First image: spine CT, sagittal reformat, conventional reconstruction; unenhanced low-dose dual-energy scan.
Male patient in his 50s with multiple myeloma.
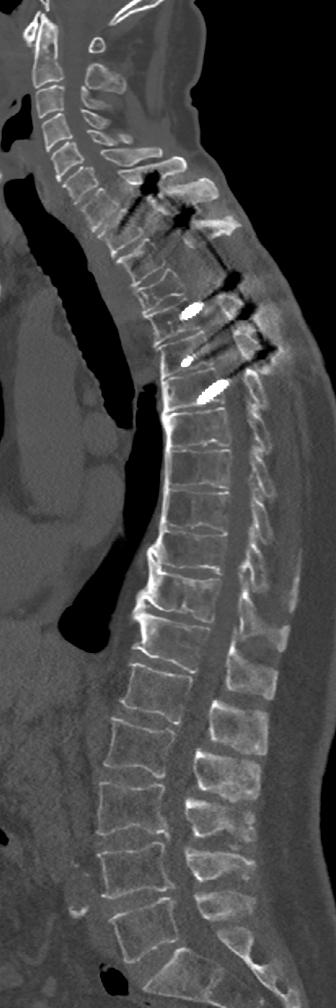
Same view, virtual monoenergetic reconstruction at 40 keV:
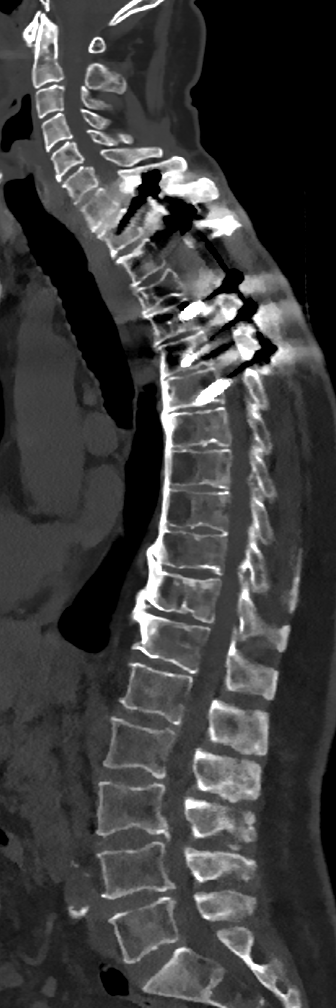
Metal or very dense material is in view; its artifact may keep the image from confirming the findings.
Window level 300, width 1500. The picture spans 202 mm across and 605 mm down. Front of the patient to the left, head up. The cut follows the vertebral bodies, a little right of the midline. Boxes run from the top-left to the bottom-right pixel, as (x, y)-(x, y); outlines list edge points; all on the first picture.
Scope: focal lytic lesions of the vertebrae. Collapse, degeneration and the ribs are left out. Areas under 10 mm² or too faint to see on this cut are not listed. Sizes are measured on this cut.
Levels shown: C1 to L5.
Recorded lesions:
0.6 x 0.5 cm lytic lesion, seen as 2 separate areas, of which the first was measured, (37, 56)-(45, 64) and (48, 44)-(53, 53). 0.6 x 0.3 cm lytic lesion, at (66, 150)-(74, 155). Lytic lesion, 1.5 x 1.1 cm, at (154, 274)-(175, 296). 0.6 x 0.3 cm lytic lesion, at (196, 343)-(204, 349). Lytic lesion, 1.7 x 1.0 cm, at (173, 418)-(190, 442). 0.5 x 0.3 cm lytic lesion, at (204, 419)-(209, 425). Lytic lesion, 2.0 x 1.5 cm, at (171, 452)-(196, 483). Lytic lesion, 2.0 x 1.4 cm, at (168, 492)-(190, 524). Lytic lesion, 0.5 x 0.3 cm, at (222, 508)-(226, 514). 1.7 x 1.2 cm lytic lesion, outline (166, 534) (180, 536) (185, 540) (181, 544) (177, 545) (177, 551) (182, 554) (180, 558) (175, 558) (173, 556) (173, 551) (168, 549) (168, 545) (163, 540) (163, 536). 1.4 x 0.6 cm lytic lesion, at (162, 577)-(172, 598). Lytic lesion, 1.4 x 0.5 cm, at (180, 635)-(200, 645). 1.5 x 0.7 cm lytic lesion, seen as 2 separate areas, of which the first was measured, (147, 862)-(162, 885) and (153, 850)-(159, 857). 1.2 x 0.6 cm lytic lesion, at (117, 922)-(129, 939). 1.4 x 0.6 cm lytic lesion, at (163, 913)-(174, 934).
Summary: 15 lytic lesions.